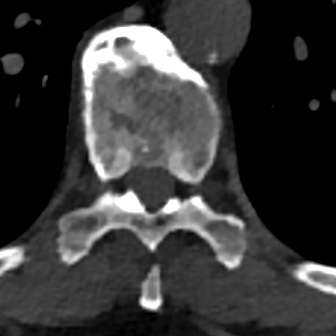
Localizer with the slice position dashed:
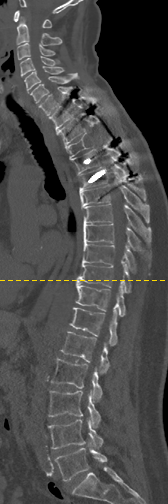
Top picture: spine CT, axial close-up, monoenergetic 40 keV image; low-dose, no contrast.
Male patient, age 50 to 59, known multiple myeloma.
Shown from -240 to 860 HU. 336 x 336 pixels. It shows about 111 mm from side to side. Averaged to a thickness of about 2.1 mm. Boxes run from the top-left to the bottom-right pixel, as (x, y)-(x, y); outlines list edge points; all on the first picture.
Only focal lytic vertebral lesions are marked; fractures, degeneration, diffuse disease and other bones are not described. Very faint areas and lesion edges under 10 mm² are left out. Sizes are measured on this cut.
Levels in the slice: T9, T10 and T11.
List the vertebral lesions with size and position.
Lytic lesion, 12 x 6 mm, at (110, 111)-(141, 133).
In all, one lytic lesion on this image.